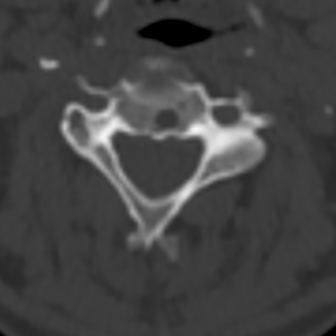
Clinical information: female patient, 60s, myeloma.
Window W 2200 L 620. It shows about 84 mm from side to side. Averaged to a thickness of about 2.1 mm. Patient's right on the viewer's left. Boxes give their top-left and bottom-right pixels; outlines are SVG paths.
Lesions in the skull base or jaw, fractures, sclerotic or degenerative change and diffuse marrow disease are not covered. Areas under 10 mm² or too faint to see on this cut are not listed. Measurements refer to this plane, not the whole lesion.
Transverse CT image centered on the spine, conventional image; low-dose technique without contrast.
Cervical spine.
Vertebra: x1=59 y1=79 x2=271 y2=257.
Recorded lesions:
[{"label": "osteolytic lesion", "size": "6 mm", "location": "x1=156 y1=109 x2=178 y2=127"}]